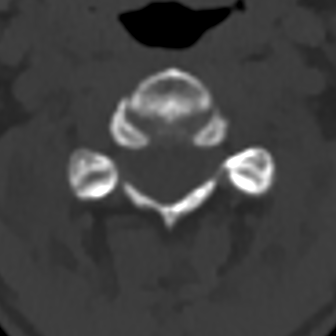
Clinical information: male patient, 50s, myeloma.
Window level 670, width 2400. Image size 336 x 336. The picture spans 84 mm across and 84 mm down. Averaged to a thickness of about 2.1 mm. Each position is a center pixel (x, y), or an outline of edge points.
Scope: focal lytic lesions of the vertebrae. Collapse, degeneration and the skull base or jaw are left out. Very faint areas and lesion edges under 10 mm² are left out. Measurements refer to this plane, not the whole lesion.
Spine CT, axial close-up, monoenergetic 40 keV image; unenhanced low-dose dual-energy scan.
The slice lies in the cervical spine.
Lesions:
No focal lytic lesion is marked on this image.